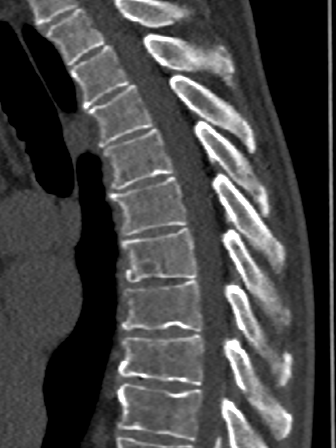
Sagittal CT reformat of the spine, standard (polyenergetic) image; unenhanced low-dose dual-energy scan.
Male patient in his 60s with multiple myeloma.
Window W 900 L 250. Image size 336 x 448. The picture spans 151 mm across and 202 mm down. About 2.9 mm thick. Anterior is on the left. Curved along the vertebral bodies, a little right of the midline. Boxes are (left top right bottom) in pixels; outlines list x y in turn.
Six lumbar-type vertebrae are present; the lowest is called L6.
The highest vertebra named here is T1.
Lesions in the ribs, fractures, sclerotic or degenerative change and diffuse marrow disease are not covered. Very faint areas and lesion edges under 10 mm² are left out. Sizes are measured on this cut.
Levels shown: T1 to T11.
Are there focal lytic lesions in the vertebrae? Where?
6 by 4 mm lytic lesion, in 2 parts (size of the first), (141 263 154 272) and (160 259 166 272).
In all, one lytic lesion on this image.